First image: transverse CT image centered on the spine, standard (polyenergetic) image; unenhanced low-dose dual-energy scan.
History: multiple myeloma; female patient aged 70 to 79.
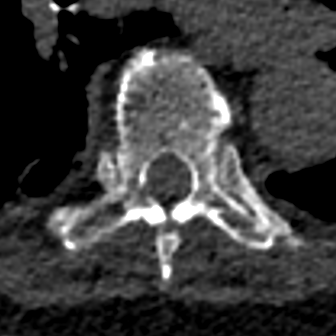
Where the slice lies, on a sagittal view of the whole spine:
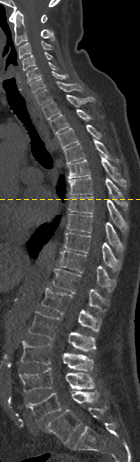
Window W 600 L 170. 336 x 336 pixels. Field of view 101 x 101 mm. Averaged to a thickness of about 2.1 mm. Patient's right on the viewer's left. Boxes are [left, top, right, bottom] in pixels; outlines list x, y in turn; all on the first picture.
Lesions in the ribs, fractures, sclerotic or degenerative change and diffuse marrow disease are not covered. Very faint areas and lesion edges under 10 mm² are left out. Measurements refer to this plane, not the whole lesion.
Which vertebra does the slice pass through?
Levels in the slice: T6 and T7.
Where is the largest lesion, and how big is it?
- 0.7 x 0.5 cm osteolytic lesion, at [125, 94, 145, 112].